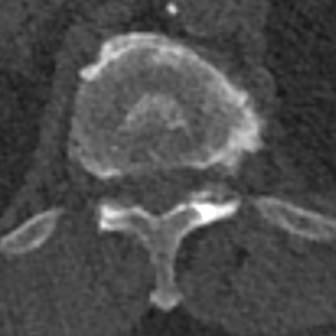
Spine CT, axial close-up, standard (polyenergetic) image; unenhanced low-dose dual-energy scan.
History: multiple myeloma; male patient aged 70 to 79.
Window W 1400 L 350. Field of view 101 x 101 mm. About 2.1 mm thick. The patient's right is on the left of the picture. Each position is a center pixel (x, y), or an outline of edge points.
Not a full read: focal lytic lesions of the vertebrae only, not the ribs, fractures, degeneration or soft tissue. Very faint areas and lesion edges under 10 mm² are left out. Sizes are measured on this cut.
Region: thoracic spine.
Level: T12.
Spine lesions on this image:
No lytic lesion was outlined on this cut.